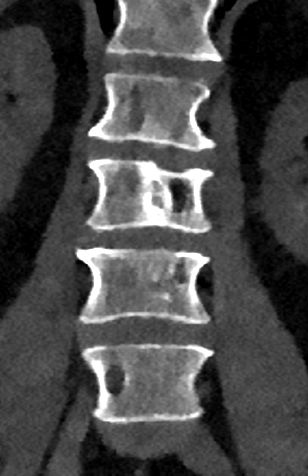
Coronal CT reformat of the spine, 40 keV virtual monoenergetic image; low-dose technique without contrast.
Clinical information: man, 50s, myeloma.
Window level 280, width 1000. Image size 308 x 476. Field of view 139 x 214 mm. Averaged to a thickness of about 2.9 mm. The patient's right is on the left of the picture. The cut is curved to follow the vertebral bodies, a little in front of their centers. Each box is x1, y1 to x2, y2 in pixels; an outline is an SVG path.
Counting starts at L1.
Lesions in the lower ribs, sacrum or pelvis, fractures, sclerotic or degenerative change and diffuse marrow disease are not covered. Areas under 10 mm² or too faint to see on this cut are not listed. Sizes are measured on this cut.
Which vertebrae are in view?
The image shows L1 to L5.
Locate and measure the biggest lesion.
21 mm focal osteolytic lesion, at x1=126 y1=86 x2=144 y2=131.
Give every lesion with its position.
- 21 mm focal osteolytic lesion, at x1=126 y1=86 x2=144 y2=131.
- 16 mm focal osteolytic lesion, in 2 parts (size of the first), x1=168 y1=178 x2=193 y2=212 and x1=151 y1=197 x2=163 y2=205.
- 6 mm focal osteolytic lesion, in 2 parts (size of the first), x1=174 y1=275 x2=187 y2=282 and x1=175 y1=263 x2=185 y2=270.
- 16 mm focal osteolytic lesion, at x1=105 y1=362 x2=124 y2=396.